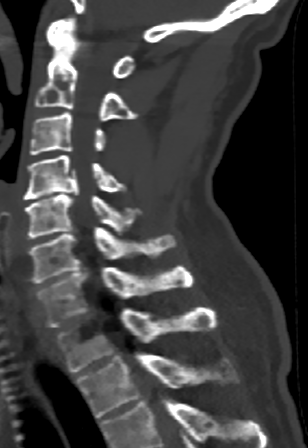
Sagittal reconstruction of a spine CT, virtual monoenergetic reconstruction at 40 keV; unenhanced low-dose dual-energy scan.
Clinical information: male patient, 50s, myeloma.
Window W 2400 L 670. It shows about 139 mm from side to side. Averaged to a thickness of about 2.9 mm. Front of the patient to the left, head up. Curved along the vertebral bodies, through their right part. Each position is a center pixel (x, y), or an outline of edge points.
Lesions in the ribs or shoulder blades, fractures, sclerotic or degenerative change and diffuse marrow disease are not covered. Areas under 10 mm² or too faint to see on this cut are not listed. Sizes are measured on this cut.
The image shows C1 to T3.
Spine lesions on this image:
Focal osteolytic lesion, 8 x 5 mm, seen as 2 separate areas, of which the first was measured, center (62, 82) and center (52, 96).
Focal osteolytic lesion, 4 x 3 mm, at center (53, 261).
Focal osteolytic lesion, 7 x 6 mm, at center (57, 314).
Focal osteolytic lesion, 12 x 8 mm, at center (88, 331).